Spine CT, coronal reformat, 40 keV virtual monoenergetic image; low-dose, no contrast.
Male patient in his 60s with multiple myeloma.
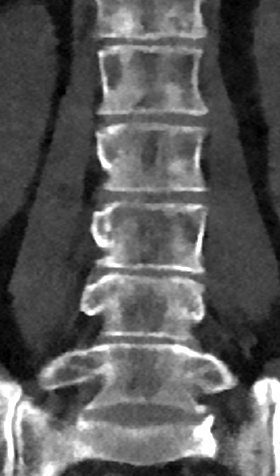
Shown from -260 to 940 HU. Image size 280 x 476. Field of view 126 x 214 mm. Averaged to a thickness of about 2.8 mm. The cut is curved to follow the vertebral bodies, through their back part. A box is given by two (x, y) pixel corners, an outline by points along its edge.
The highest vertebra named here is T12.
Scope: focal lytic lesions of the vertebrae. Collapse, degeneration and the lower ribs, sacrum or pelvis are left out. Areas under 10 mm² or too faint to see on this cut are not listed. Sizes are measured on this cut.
Vertebrae in view: T12 to L5.
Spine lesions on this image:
- Osteolytic lesion, 12 x 7 mm, at (104, 64)-(121, 89).
- Osteolytic lesion, 10 x 7 mm, at (183, 221)-(198, 242).
- Osteolytic lesion, 21 x 13 mm, outline (149, 295) (156, 298) (153, 300) (154, 302) (165, 302) (163, 304) (167, 306) (167, 309) (163, 313) (163, 318) (144, 318) (139, 311) (136, 313) (136, 318) (140, 320) (140, 322) (133, 324) (136, 329) (127, 329) (128, 326) (122, 317) (126, 314) (127, 309) (132, 304) (136, 303) (137, 300).
- Osteolytic lesion, 18 x 14 mm, at (125, 365)-(161, 396).